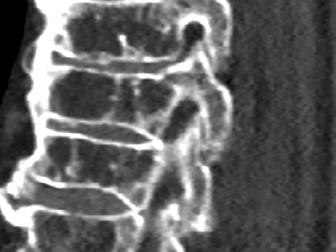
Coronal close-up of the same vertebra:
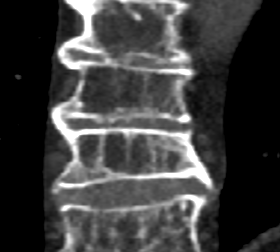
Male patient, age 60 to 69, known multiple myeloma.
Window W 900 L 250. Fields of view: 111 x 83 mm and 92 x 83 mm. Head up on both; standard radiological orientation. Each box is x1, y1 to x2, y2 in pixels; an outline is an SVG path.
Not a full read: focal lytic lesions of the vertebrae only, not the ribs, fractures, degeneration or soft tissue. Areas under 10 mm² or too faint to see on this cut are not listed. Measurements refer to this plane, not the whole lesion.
Spine CT, one level in sagittal and coronal reformats, conventional reconstruction; unenhanced low-dose dual-energy scan.
Thoracic spine.
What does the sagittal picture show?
- 3.7 x 1.7 cm osteolytic lesion, outline M146 6V15L157 20L161 37H171L177 43L162 55L154 56L141 45H132L124 31L116 35L118 54L76 50L67 28L88 11L99 21L107 8H135L134 17L139 20Z.
- 3.9 x 1.5 cm osteolytic lesion, outline M71 72L109 77L118 87L127 81L135 101L145 79L164 85L169 94L155 112H145L140 104H135L131 121L119 117L114 108L94 118L67 116L52 91Z.
- 3.5 x 1.4 cm osteolytic lesion, outline M59 137L67 139L72 145L82 140L115 150L116 158L107 164L115 177L129 173L124 163L130 153L140 155L151 152L152 161L141 177L132 180L107 185L90 179L79 181L82 164L79 149L73 145L69 149V160L63 174L56 171L51 175L49 168L54 163L49 148Z.
- Partly shown osteolytic lesion, in 2 parts, x1=73 y1=221 x2=113 y2=251 and x1=37 y1=215 x2=69 y2=251.
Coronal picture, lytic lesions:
- 2.5 x 1.6 cm osteolytic lesion, outline M113 2L120 3L133 20L139 21L142 18L138 11L141 7L150 9L160 17L161 39L155 45L162 46L163 53L145 50L116 52L97 40L94 21L103 13L111 14L114 11Z.
- 3.2 x 1.5 cm osteolytic lesion, outline M93 67L133 71L143 78L145 87L152 74L169 75L172 77V98L157 104L151 93L143 91L137 105L117 106L106 112H86L82 109L85 104L80 97L85 82L80 76Z.
- 1.7 x 1.2 cm osteolytic lesion, in 3 parts (size of the first), x1=105 y1=135 x2=149 y2=173, x1=81 y1=135 x2=97 y2=165 and x1=165 y1=153 x2=178 y2=167.
- Partly shown osteolytic lesion, in 6 parts, x1=115 y1=217 x2=140 y2=251, outline M174 206H178L181 211L190 207V211L182 217V221L187 228L193 251H182V241L179 239L182 230L172 224L174 217L171 210Z, x1=76 y1=220 x2=90 y2=251, x1=97 y1=228 x2=110 y2=249, x1=150 y1=217 x2=164 y2=235 and x1=156 y1=237 x2=172 y2=251.
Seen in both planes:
Sagittal x1=67 y1=6 x2=177 y2=56 matches coronal x1=94 y1=2 x2=164 y2=53; AP 36 mm, transverse 23 mm, craniocaudal 17 mm.
Sagittal x1=52 y1=72 x2=169 y2=121 matches coronal x1=80 y1=67 x2=172 y2=112; AP 39 mm, transverse 30 mm, craniocaudal 16 mm.